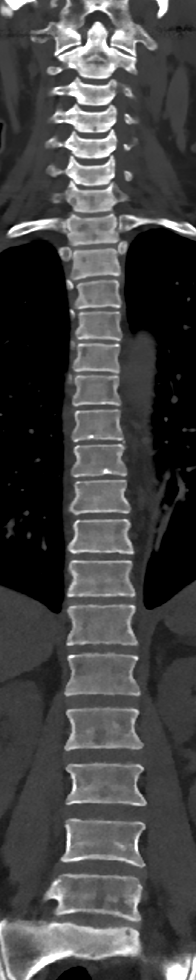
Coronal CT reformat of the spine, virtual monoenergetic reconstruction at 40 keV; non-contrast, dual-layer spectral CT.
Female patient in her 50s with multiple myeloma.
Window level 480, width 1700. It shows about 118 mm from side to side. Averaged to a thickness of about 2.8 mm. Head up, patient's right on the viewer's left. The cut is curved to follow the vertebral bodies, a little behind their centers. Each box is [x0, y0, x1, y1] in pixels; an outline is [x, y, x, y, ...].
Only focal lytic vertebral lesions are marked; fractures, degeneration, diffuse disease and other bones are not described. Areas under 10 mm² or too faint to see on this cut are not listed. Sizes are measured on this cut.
Levels shown: C1 to L5.
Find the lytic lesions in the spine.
4 x 3 mm focal lytic lesion, at [70, 198, 76, 204].
6 x 3 mm focal lytic lesion, at [81, 347, 87, 356].
10 x 3 mm focal lytic lesion, at [107, 381, 112, 397].
9 x 6 mm focal lytic lesion, at [95, 730, 104, 743].
11 x 6 mm focal lytic lesion, at [94, 892, 105, 907].
14 x 9 mm focal lytic lesion, at [109, 897, 130, 913].